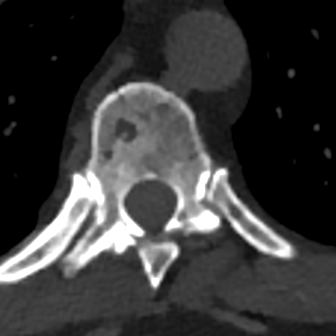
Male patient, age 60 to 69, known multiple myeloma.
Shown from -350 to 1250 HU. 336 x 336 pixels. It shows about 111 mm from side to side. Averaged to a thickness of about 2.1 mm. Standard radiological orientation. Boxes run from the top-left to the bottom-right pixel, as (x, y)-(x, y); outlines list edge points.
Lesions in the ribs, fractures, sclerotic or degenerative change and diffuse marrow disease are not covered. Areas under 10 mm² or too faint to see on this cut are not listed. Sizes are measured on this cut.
Transverse CT image centered on the spine, virtual monoenergetic reconstruction at 40 keV; low-dose, no contrast.
The slice lies in the thoracic spine.
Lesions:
- 8 mm lytic lesion, outline (120, 118) (134, 124) (138, 131) (138, 134) (130, 141) (125, 132) (117, 137) (113, 134) (115, 124).